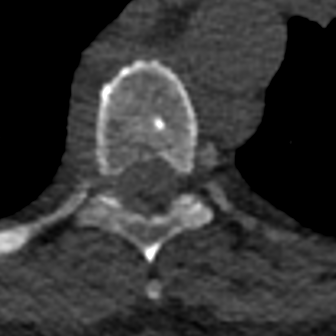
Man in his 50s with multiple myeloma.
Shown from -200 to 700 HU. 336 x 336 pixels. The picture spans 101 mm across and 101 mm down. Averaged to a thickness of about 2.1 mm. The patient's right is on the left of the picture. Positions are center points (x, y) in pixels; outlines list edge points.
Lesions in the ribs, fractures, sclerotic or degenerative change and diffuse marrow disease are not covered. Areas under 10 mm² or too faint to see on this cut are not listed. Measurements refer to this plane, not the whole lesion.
Axial CT slice, enlarged on the vertebra, conventional reconstruction; low-dose technique without contrast.
Thoracic spine.
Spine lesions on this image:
No lytic lesion is recorded on this cut.